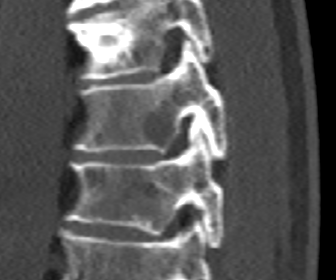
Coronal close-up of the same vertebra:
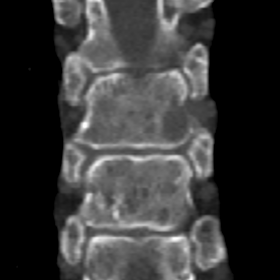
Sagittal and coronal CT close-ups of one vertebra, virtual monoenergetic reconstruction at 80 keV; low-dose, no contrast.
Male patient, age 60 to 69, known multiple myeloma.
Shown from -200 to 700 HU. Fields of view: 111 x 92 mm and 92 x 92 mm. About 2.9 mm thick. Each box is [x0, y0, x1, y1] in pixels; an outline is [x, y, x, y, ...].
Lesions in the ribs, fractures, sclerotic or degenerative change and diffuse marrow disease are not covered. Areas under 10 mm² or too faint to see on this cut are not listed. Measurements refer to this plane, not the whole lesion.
Thoracic spine.
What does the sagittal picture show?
[{"label": "focal lytic lesion", "size": "14 x 10 mm", "location": "[143, 105, 172, 145]"},
{"label": "focal lytic lesion", "size": "6 x 3 mm", "location": "[87, 170, 96, 185]"}]
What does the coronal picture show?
[{"label": "focal lytic lesion", "size": "14 x 8 mm", "location": "[163, 98, 186, 140]"}]
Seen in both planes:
The lesion at [143, 105, 172, 145] (sagittal) is the one at [163, 98, 186, 140] (coronal): 10 mm front to back, 8 mm side to side, 14 mm tall.